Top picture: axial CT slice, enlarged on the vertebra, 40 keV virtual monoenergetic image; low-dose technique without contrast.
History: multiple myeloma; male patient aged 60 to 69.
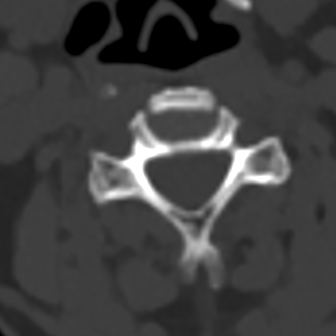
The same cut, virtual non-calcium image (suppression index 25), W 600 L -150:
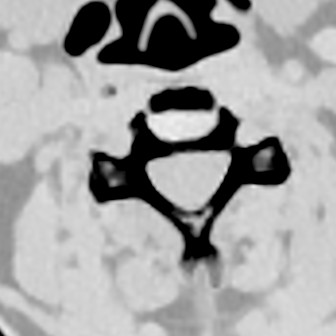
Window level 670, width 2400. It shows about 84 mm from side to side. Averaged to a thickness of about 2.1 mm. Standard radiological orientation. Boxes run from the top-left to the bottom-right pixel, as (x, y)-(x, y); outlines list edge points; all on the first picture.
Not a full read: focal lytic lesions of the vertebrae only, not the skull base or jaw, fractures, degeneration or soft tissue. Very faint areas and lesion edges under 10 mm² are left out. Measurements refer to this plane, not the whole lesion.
The slice lies in the cervical spine.
The slice cuts parts of C4 and C5.
The vertebra's cross-section is at (89, 110)-(289, 285).
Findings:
No lytic lesion is recorded on this cut.